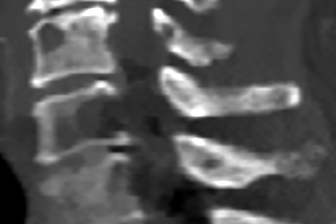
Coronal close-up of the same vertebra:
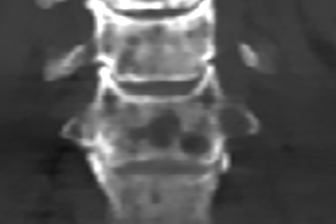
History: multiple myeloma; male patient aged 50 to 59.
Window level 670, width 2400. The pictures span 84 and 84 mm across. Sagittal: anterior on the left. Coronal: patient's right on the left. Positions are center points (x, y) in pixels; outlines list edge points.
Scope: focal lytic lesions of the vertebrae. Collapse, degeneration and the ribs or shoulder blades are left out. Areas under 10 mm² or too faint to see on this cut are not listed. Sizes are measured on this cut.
Sagittal and coronal CT close-ups of one vertebra, monoenergetic 40 keV image; low-dose, no contrast.
Region: cervical and thoracic spine.
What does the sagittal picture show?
7 by 6 mm osteolytic lesion, outline (46, 23) (63, 34) (63, 42) (48, 52) (41, 49) (41, 27). Osteolytic lesion, 18 by 11 mm, outline (101, 95) (112, 99) (117, 105) (121, 129) (112, 137) (86, 137) (66, 149) (58, 147) (57, 122) (74, 116) (82, 102). 5 by 3 mm osteolytic lesion, at center (66, 203). 9 by 5 mm osteolytic lesion, outline (118, 162) (133, 163) (137, 191) (128, 189) (132, 175) (126, 168) (112, 170).
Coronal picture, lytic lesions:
20 by 10 mm osteolytic lesion, outline (166, 110) (178, 118) (182, 134) (195, 131) (206, 138) (205, 152) (188, 154) (180, 146) (176, 135) (165, 147) (158, 147) (146, 138) (135, 140) (131, 137) (131, 129) (146, 126). 5 by 3 mm osteolytic lesion, at center (206, 97).
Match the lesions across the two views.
Sagittal center (89, 122) matches coronal center (168, 132); AP 17 mm, transverse 19 mm, craniocaudal 14 mm.